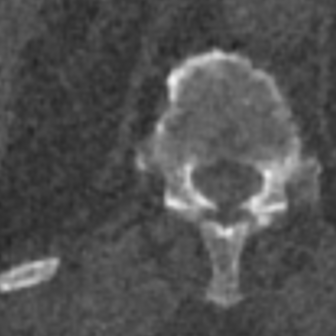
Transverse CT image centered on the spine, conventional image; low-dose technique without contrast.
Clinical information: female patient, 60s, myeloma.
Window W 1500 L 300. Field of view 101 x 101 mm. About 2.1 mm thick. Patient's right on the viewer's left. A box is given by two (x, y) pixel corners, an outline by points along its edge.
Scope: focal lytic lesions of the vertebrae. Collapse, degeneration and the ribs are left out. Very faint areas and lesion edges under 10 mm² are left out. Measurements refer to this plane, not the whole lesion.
Thoracic spine.
Levels in the slice: T11 and T12.
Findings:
Osteolytic lesion, 0.7 x 0.4 cm, at (169, 115)-(186, 135).
Summary: one osteolytic lesion.